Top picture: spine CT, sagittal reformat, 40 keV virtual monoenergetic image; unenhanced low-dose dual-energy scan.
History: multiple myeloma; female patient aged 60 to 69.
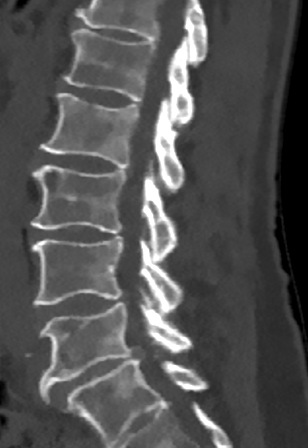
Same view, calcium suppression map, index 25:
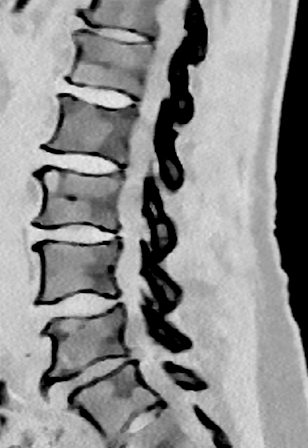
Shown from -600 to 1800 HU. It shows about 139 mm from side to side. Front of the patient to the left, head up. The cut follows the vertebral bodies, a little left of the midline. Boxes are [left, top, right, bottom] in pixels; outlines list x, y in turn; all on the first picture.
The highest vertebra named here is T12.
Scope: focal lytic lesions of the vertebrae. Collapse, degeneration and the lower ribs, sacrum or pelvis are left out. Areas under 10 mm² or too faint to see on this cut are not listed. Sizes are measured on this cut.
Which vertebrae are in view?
The image shows T12 to L5.
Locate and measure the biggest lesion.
9 x 6 mm focal lytic lesion, at [45, 172, 57, 192].
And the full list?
- 9 x 6 mm focal lytic lesion, at [45, 172, 57, 192].
- 5 x 3 mm focal lytic lesion, at [60, 353, 67, 361].